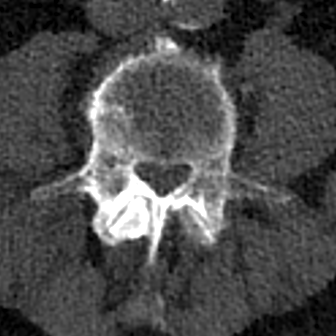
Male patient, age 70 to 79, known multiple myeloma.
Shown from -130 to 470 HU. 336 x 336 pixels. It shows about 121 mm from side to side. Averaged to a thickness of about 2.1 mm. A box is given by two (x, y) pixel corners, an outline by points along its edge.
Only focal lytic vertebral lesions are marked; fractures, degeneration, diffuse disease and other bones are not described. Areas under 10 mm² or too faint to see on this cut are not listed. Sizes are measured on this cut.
Axial CT of the spine, zoomed in, 80 keV virtual monoenergetic image; low-dose, no contrast.
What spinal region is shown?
Region: lumbar spine.
The slice cuts parts of L3 and L4.
The vertebra's cross-section is at (33, 37)-(287, 260).
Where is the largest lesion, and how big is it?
No lytic lesion is recorded on this cut.